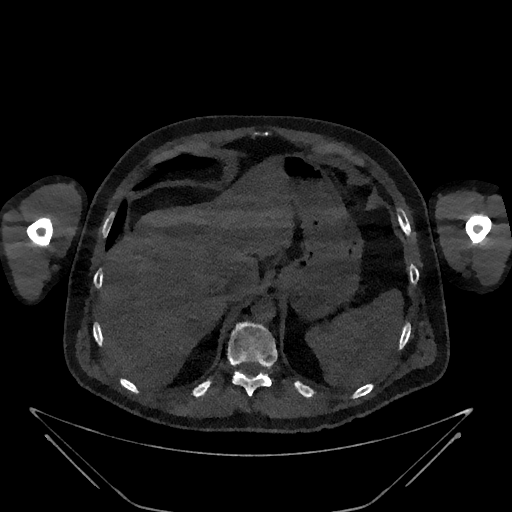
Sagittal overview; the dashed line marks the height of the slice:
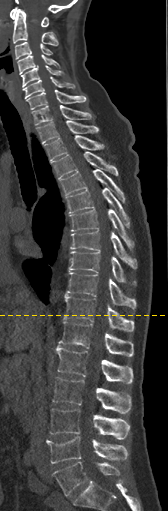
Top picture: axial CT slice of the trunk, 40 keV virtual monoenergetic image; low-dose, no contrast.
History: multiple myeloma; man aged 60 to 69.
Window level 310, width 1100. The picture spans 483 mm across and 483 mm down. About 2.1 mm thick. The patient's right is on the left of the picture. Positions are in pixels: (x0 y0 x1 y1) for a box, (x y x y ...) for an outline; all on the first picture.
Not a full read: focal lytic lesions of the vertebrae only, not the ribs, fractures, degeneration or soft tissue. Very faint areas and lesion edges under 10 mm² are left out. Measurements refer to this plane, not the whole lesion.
Level: T11.
Vertebra: (228 323 277 395).
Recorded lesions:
No lytic lesion is recorded on this cut.